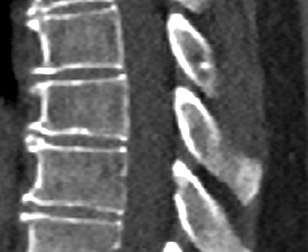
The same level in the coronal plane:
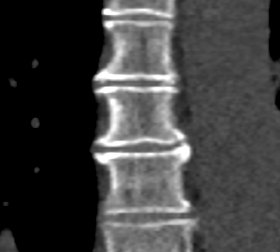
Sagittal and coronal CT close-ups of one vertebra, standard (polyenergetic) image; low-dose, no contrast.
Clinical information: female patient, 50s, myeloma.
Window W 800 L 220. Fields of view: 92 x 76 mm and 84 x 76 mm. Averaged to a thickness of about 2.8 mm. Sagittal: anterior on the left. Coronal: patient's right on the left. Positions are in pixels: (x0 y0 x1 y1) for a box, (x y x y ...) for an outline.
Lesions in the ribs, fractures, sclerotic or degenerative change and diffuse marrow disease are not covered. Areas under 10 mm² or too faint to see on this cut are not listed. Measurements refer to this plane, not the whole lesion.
Region: thoracic spine.
The pictures are centered on T7. Also in view: T5, T6, T8 and T9.
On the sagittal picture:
0.8 x 0.4 cm focal osteolytic lesion, at (52 26 65 51). 0.9 x 0.5 cm focal osteolytic lesion, at (50 92 66 121).
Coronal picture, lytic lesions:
0.8 x 0.2 cm focal osteolytic lesion, at (138 33 146 58). 1.0 x 0.4 cm focal osteolytic lesion, at (138 98 152 129).
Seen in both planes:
Sagittal (52 26 65 51) matches coronal (138 33 146 58); AP 4 mm, transverse 2 mm, craniocaudal 8 mm.
Sagittal (50 92 66 121) matches coronal (138 98 152 129); AP 5 mm, transverse 4 mm, craniocaudal 9 mm.